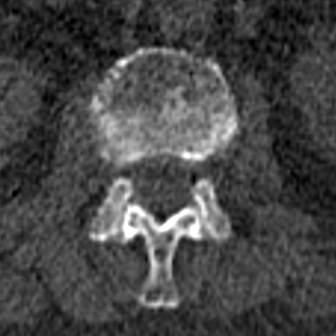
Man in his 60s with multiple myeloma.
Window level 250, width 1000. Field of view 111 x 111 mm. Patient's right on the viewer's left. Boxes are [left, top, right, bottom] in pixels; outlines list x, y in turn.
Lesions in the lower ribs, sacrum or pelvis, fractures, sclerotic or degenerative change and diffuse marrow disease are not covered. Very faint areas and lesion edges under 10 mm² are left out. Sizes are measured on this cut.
Axial CT of the spine, zoomed in, standard (polyenergetic) image; low-dose technique without contrast.
Region: lumbar spine.
The vertebra's cross-section is at [89, 48, 236, 240].
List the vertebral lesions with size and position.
No focal lytic lesion is marked on this image.